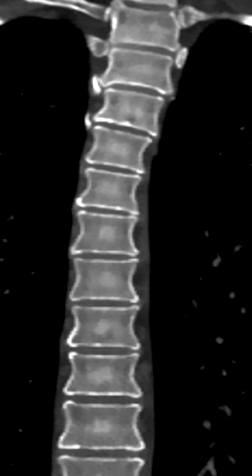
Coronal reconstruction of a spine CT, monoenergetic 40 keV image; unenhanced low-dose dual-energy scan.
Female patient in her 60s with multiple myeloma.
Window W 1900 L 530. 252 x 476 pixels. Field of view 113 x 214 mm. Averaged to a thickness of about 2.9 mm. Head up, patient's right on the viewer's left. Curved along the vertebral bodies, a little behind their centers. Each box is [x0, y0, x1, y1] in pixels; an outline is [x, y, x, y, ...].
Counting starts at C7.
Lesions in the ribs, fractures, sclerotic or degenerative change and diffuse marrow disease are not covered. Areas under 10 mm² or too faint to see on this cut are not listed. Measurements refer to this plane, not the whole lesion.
Vertebrae in view: C7 to T11.
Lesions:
No focal lytic lesion is marked on this image.